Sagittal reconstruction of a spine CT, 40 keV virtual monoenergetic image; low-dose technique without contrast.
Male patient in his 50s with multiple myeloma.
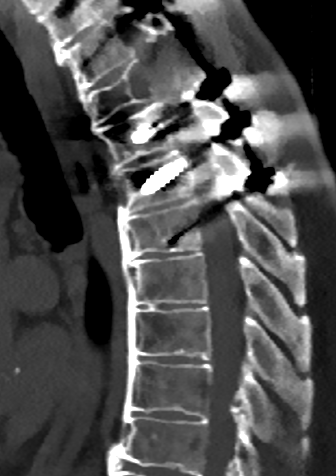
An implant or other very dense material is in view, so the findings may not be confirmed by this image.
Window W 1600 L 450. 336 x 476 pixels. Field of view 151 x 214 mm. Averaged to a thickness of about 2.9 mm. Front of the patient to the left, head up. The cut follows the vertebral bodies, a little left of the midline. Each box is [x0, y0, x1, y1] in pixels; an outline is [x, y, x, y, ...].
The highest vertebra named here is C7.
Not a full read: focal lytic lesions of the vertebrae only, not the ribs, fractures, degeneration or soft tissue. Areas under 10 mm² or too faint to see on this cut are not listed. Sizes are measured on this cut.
The image shows C7 to T11.
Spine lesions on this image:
Osteolytic lesion, 17 by 10 mm, seen as 2 separate areas, of which the first was measured, outline [122, 84, 124, 93, 131, 98, 125, 102, 118, 103, 108, 113, 101, 114, 99, 111, 102, 106, 98, 101, 99, 94, 102, 91, 111, 90] and [129, 71, 149, 98]. 8 by 6 mm osteolytic lesion, at [146, 284, 160, 299]. Osteolytic lesion, 18 by 14 mm, at [142, 314, 173, 348]. 7 by 6 mm osteolytic lesion, at [141, 367, 154, 381]. 6 by 3 mm osteolytic lesion, at [199, 384, 206, 397]. Osteolytic lesion, 7 by 4 mm, at [189, 437, 199, 450].
Summary: six osteolytic lesions.